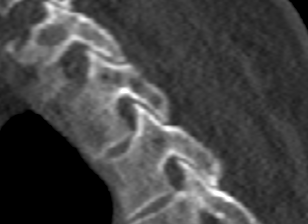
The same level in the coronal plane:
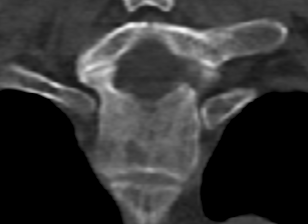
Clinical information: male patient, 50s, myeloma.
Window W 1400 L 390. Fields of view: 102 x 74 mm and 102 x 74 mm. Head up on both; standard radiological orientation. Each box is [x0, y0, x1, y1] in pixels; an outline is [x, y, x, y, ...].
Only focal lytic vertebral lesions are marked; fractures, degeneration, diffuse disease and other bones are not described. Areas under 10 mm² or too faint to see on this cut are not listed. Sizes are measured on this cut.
Spine CT, one level in sagittal and coronal reformats, standard (polyenergetic) image; low-dose, no contrast.
The pictures show the cervical and thoracic spine.
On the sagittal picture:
[{"label": "lytic lesion", "size": "5 mm", "location": "[39, 31, 53, 42]"},
{"label": "lytic lesion", "size": "7 mm", "location": "[88, 126, 104, 143]"}]
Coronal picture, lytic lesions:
[{"label": "lytic lesion", "size": "10 mm", "location": "[247, 28, 277, 41]"},
{"label": "lytic lesion", "size": "6 mm", "location": "[97, 142, 113, 158]"},
{"label": "lytic lesion", "size": "8 mm", "location": "[125, 141, 143, 161]"}]
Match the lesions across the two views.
Sagittal [88, 126, 104, 143] matches coronal [97, 142, 113, 158].